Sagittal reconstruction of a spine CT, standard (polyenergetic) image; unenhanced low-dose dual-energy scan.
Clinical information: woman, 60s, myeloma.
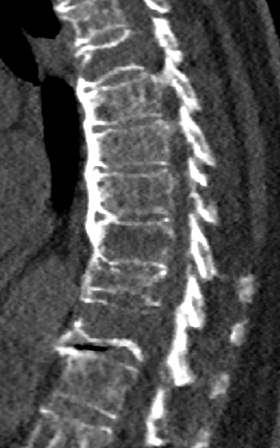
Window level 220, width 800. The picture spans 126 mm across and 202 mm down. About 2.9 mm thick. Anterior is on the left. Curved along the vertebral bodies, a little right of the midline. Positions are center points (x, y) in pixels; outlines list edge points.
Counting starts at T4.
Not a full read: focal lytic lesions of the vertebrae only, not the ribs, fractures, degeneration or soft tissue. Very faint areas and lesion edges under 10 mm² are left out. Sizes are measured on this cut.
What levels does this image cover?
Levels shown: T4 to L1.
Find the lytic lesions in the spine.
- Focal lytic lesion, 6 x 4 mm, at center (83, 27).
- Focal lytic lesion, partly visible, at center (103, 5).
- Focal lytic lesion, 29 x 12 mm, outline (130, 39) (139, 42) (139, 59) (136, 63) (114, 66) (93, 80) (85, 77) (83, 69) (91, 62) (97, 51) (116, 47); about 60 HU inside.
- Focal lytic lesion, 8 x 6 mm, at center (105, 112).
- Focal lytic lesion, 8 x 4 mm, at center (150, 92).
- Focal lytic lesion, 5 x 4 mm, at center (120, 202).
- Focal lytic lesion, 8 x 5 mm, at center (144, 186).
- Focal lytic lesion, 28 x 15 mm, outline (117, 226) (141, 228) (147, 233) (155, 233) (159, 230) (166, 236) (165, 243) (146, 260) (132, 256) (120, 256) (115, 249) (105, 245) (105, 238); about 40 HU inside.
- Focal lytic lesion, 12 x 7 mm, at center (105, 279); about 60 HU inside.
- Focal lytic lesion, 28 x 16 mm, outline (93, 303) (120, 307) (127, 313) (138, 315) (140, 320) (136, 337) (92, 337) (83, 329) (87, 323) (81, 311) (84, 305); about 60 HU inside.
- Focal lytic lesion, 19 x 11 mm, outline (105, 359) (116, 359) (119, 361) (115, 364) (118, 367) (127, 370) (127, 374) (130, 378) (123, 380) (123, 375) (114, 374) (110, 375) (105, 382) (94, 385) (89, 377) (92, 372) (103, 371) (103, 361); about 80 HU inside.
- Focal lytic lesion, partly visible, seen as 2 separate areas, center (43, 435) and center (71, 440); about 30 HU inside.